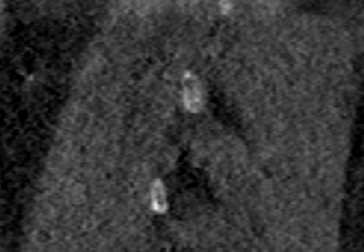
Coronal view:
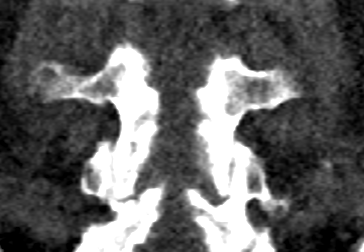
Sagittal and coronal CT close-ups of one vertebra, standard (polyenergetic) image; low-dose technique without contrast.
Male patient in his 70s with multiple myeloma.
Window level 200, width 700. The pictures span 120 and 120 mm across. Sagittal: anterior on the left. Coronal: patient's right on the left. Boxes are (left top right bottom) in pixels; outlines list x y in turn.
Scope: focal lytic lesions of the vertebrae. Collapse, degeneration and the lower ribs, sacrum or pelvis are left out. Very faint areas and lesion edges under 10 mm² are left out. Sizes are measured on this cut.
Lumbar spine.
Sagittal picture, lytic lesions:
5 x 3 mm osteolytic lesion, at (184 80 199 88).
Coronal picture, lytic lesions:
- 5 x 3 mm osteolytic lesion, at (44 70 57 80).
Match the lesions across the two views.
The lesion at (184 80 199 88) (sagittal) is the one at (44 70 57 80) (coronal): 5 mm front to back, 4 mm side to side, 3 mm tall.